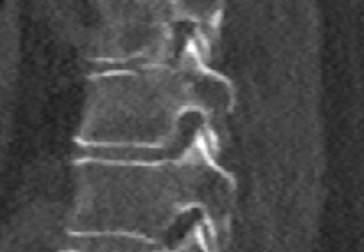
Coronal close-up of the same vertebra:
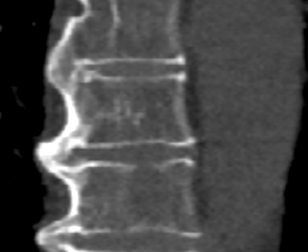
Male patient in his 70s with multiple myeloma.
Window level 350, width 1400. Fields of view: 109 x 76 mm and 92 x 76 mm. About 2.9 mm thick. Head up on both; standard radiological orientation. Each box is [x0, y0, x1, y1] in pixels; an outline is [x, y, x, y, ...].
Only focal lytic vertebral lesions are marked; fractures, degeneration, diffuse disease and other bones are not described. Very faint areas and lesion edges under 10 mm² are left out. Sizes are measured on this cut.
Sagittal and coronal CT close-ups of one vertebra, conventional reconstruction; non-contrast, dual-layer spectral CT.
Thoracic spine.
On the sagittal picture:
| Label | Size on this cut | Position |
|---|---|---|
| focal osteolytic lesion | partly visible | outline [113, 0, 132, 0, 138, 5, 132, 11, 133, 14, 151, 17, 148, 26, 152, 34, 145, 44, 132, 52, 123, 50, 120, 39, 123, 29, 132, 25, 135, 20, 131, 13, 124, 14, 121, 9, 115, 9] |
| focal osteolytic lesion | 23 mm | outline [108, 108, 124, 112, 124, 118, 127, 120, 137, 120, 141, 124, 163, 124, 164, 127, 160, 132, 150, 135, 147, 141, 108, 141, 90, 135, 91, 128] |
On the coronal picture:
| Finding | Size | Location |
|---|---|---|
| focal osteolytic lesion | partly visible | outline [91, 0, 109, 0, 113, 19, 106, 30, 105, 48, 99, 52, 78, 55, 75, 53, 75, 34, 82, 32, 85, 21, 97, 14, 91, 6] |
| focal osteolytic lesion | 10 mm | seen as 2 separate areas, of which the first was measured, outline [118, 29, 126, 31, 141, 51, 131, 55, 125, 48, 118, 49] and [149, 33, 161, 45] |
| focal osteolytic lesion | 19 mm | outline [143, 85, 168, 90, 171, 105, 159, 117, 163, 120, 167, 117, 173, 118, 179, 134, 162, 129, 153, 131, 146, 126, 146, 108, 133, 102, 134, 93] |
| focal osteolytic lesion | 18 mm | outline [144, 168, 164, 173, 166, 180, 159, 185, 159, 189, 165, 193, 178, 195, 170, 196, 156, 209, 163, 217, 154, 225, 147, 216, 138, 216, 127, 198, 130, 194, 128, 178, 134, 171] |
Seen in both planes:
The lesion at [89, 108, 164, 141] (sagittal) is the one at [133, 85, 180, 134] (coronal): 23 mm front to back, 14 mm side to side, 15 mm tall.